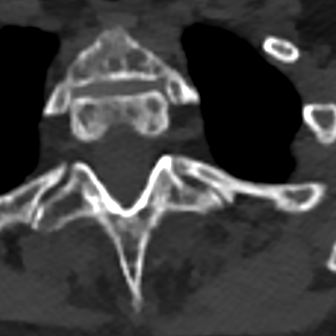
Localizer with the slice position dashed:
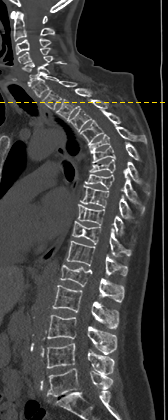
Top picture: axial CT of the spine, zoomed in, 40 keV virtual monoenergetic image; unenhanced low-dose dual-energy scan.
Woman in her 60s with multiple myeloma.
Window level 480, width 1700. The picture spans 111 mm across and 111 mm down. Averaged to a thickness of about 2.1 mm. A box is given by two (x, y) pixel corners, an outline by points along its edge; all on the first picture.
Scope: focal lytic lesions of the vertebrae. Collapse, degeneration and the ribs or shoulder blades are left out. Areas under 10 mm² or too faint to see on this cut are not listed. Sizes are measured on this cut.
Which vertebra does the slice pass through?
The slice cuts parts of T1, T2 and T3.
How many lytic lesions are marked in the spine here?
One focal lytic lesion.
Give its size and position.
- Focal lytic lesion, 0.8 x 0.7 cm, seen as 2 separate areas, of which the first was measured, (126, 48)-(146, 70) and (109, 57)-(119, 71).